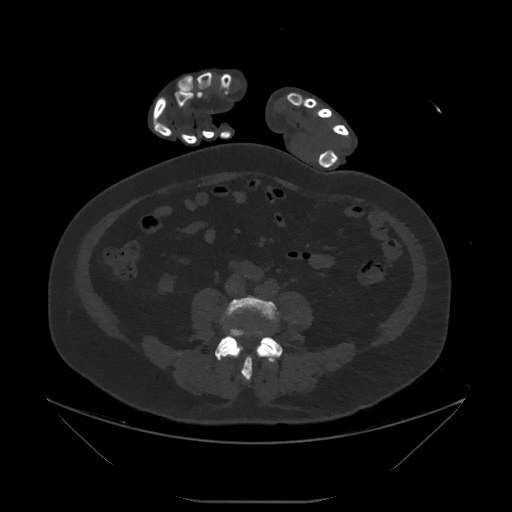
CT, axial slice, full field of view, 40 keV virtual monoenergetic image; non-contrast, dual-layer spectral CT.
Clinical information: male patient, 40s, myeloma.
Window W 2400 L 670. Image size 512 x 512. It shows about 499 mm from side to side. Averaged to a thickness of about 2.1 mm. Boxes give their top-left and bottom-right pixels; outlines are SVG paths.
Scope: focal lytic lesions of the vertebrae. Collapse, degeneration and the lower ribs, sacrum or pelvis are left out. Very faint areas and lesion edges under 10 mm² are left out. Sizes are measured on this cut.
Region: lumbar spine.
The slice cuts parts of L4 and L5.
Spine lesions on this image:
No lytic lesion is recorded on this cut.